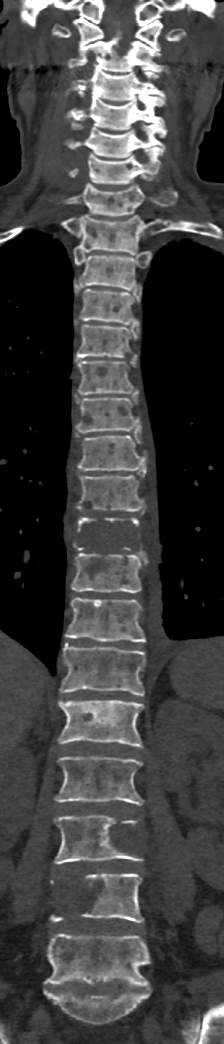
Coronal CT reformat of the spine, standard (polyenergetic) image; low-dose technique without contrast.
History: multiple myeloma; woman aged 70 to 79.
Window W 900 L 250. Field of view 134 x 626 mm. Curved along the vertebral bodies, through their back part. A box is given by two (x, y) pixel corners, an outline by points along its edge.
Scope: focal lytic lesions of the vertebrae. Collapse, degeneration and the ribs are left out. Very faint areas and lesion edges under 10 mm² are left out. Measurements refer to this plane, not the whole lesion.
Vertebrae in view: C1 to L5.
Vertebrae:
C1: (52, 18)-(184, 51); C2: (68, 38)-(166, 71); C3: (72, 66)-(164, 99); C4: (67, 92)-(164, 129); C5: (66, 123)-(165, 156); C6: (69, 147)-(163, 183); C7: (61, 175)-(176, 215); T1: (81, 215)-(142, 253); T2: (80, 256)-(136, 290); T3: (80, 289)-(132, 323); T4: (77, 325)-(129, 356); T5: (78, 361)-(132, 394); T6: (77, 398)-(136, 431); T7: (78, 436)-(141, 471); T8: (77, 475)-(142, 511); T9: (74, 517)-(142, 551); T10: (72, 553)-(141, 592); T11: (65, 598)-(145, 642); T12: (60, 644)-(145, 695); L1: (58, 701)-(144, 746); L2: (55, 757)-(143, 804); L3: (54, 815)-(141, 863); L4: (50, 874)-(144, 922); L5: (46, 934)-(150, 985)
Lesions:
| Finding | Size | Location |
|---|---|---|
| lytic lesion | 9 mm | (114, 41)-(128, 56) |
| lytic lesion | 8 mm | (87, 227)-(96, 237) |
| lytic lesion | 7 mm | (96, 368)-(106, 376) |
| lytic lesion | 7 mm | (81, 414)-(92, 423) |
| lytic lesion | 7 mm | (118, 406)-(127, 414) |
| lytic lesion | 7 mm | (81, 501)-(92, 509) |
| lytic lesion | 37 mm | outline (99, 517) (111, 523) (127, 519) (134, 524) (136, 528) (134, 538) (139, 543) (137, 550) (134, 551) (127, 546) (121, 546) (122, 540) (119, 537) (108, 536) (98, 536) (91, 545) (84, 546) (83, 537) (80, 534) (83, 524) (96, 522) |
| lytic lesion | 15 mm | (85, 557)-(106, 579) |
| lytic lesion | 4 mm | (121, 577)-(127, 583) |
| lytic lesion | 5 mm | (123, 557)-(127, 564) |
| lytic lesion | 7 mm | (128, 661)-(136, 671) |
| lytic lesion | 7 mm | (83, 713)-(92, 721) |
| lytic lesion | 10 mm | (112, 823)-(127, 832) |
| lytic lesion | 35 mm | outline (81, 879) (103, 880) (102, 885) (104, 888) (94, 902) (90, 912) (82, 913) (78, 919) (65, 919) (57, 915) (57, 912) (71, 905) (72, 889) (66, 884) |
| lytic lesion | 9 mm | (61, 952)-(75, 961) |
| lytic lesion | 13 mm | (91, 940)-(100, 960) |
| lytic lesion | 6 mm | (118, 953)-(127, 956) |